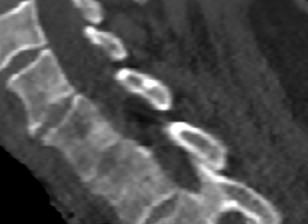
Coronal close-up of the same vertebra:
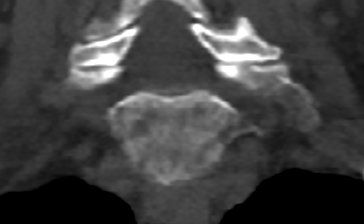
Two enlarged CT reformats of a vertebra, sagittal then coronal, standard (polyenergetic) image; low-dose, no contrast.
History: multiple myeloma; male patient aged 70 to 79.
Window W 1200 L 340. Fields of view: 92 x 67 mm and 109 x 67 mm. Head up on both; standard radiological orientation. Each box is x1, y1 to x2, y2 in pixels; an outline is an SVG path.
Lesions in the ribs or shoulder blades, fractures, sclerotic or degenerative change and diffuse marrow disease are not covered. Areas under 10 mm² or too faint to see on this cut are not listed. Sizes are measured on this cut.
The pictures show the cervical and thoracic spine.
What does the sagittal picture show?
[{"label": "focal osteolytic lesion", "size": "7 x 6 mm", "location": "x1=67 y1=116 x2=86 y2=137"}]
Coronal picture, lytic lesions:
[{"label": "focal osteolytic lesion", "size": "10 x 5 mm", "location": "x1=127 y1=113 x2=149 y2=139"}]
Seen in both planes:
Sagittal x1=67 y1=116 x2=86 y2=137 matches coronal x1=127 y1=113 x2=149 y2=139.